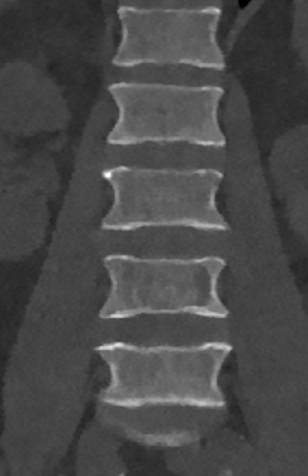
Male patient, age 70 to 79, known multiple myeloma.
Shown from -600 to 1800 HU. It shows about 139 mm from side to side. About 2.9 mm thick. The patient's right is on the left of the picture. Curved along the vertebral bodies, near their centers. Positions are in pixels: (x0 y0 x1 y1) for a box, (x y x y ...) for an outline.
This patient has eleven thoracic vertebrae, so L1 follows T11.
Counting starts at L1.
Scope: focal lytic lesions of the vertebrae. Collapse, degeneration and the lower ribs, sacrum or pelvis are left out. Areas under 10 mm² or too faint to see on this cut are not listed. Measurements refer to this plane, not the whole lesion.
Coronal reconstruction of a spine CT, virtual monoenergetic reconstruction at 40 keV; low-dose technique without contrast.
The image shows L1 to L5.
Levels:
L1: (113 7 222 67); L2: (106 83 225 145); L3: (102 167 227 229); L4: (100 255 227 317); L5: (96 344 231 406)
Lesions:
[{"label": "focal osteolytic lesion", "size": "18 mm", "location": "(195 267 209 305)"}]